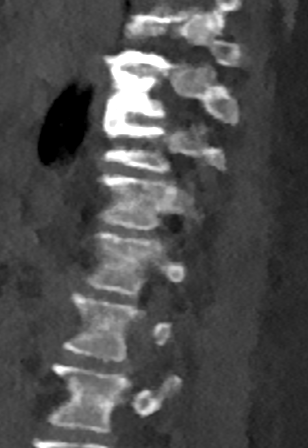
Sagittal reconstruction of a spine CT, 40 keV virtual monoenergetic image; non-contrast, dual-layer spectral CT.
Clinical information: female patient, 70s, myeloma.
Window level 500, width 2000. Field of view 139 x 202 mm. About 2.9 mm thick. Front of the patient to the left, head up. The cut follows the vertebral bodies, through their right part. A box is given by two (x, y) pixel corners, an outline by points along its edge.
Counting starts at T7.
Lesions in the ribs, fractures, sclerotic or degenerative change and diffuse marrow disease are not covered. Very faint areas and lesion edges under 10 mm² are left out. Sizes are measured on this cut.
The image shows T7 to L3.
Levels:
T7: (127, 0)-(238, 32)
T8: (105, 27)-(241, 69)
T9: (103, 70)-(239, 133)
T10: (105, 121)-(223, 171)
T11: (103, 176)-(167, 229)
T12: (88, 233)-(184, 294)
L1: (64, 295)-(169, 360)
L2: (49, 365)-(180, 430)
L3: (34, 440)-(106, 447)
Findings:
No lytic lesion was outlined on this cut.